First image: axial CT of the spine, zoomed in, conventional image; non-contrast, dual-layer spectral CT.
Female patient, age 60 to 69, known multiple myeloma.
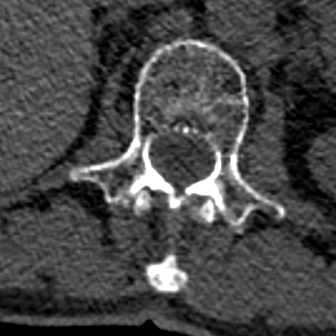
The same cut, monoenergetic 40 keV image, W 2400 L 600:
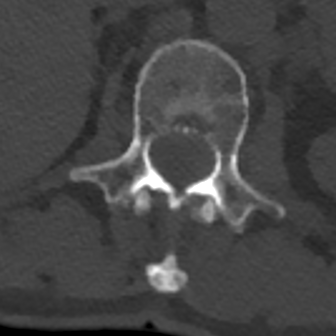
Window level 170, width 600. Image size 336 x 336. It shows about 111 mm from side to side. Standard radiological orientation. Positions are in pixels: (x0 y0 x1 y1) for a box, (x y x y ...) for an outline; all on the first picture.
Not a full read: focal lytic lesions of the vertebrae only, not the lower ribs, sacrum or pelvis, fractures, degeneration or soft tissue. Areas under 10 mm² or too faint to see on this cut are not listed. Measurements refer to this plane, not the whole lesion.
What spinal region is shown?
The slice lies in the thoracic and lumbar spine.
The slice cuts parts of T12 and L1.
Vertebra: (70 40 285 229).
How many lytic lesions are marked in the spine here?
One lytic lesion.
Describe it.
7 x 6 mm lytic lesion, at (222 75 240 94).